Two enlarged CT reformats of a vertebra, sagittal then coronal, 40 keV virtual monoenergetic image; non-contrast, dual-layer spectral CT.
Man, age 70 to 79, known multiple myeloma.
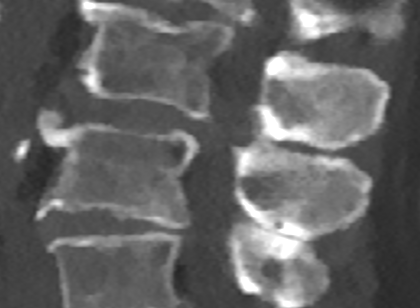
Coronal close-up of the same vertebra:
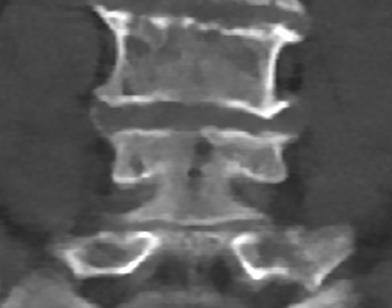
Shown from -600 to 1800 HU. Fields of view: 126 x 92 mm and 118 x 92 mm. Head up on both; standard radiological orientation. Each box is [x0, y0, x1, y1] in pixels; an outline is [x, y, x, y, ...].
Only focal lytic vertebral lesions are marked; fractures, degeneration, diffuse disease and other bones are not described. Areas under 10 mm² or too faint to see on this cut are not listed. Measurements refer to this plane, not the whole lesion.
Lumbar spine.
The pictures are centered on L4. Neighbors in view: L2, L3 and L5.
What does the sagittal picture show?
7 x 5 mm osteolytic lesion, at [164, 141, 182, 159].
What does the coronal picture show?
8 x 5 mm osteolytic lesion, outline [129, 36, 143, 41, 148, 48, 147, 52, 137, 57, 134, 49, 126, 47, 126, 39]. Osteolytic lesion, 4 x 3 mm, at [188, 168, 200, 180]. Osteolytic lesion, 5 x 4 mm, at [194, 141, 211, 154].
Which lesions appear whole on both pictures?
The lesion at [164, 141, 182, 159] (sagittal) is the one at [194, 141, 211, 154] (coronal): 6 mm front to back, 5 mm side to side, 6 mm tall.